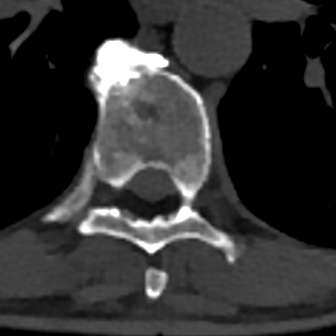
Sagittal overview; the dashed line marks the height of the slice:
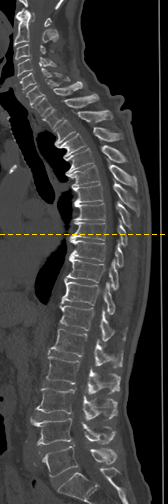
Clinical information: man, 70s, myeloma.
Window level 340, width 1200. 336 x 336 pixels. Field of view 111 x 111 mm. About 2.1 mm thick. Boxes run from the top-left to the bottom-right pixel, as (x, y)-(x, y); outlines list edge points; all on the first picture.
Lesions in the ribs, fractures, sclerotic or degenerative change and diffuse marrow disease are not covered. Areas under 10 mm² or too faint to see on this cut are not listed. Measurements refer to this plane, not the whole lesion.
Top picture: axial CT of the spine, zoomed in, virtual monoenergetic reconstruction at 40 keV; low-dose technique without contrast.
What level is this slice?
The slice cuts parts of T7 and T8.
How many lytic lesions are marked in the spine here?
One focal lytic lesion.
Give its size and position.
- Focal lytic lesion, 9 by 5 mm, at (134, 101)-(156, 117).